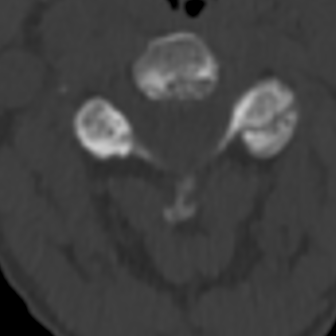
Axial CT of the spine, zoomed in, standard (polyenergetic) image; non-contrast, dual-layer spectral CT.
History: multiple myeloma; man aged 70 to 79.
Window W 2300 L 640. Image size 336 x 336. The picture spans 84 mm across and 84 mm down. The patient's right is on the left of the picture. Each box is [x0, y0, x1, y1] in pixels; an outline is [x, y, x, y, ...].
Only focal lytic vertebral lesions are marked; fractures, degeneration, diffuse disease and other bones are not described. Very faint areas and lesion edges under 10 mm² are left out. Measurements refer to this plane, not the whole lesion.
The slice lies in the cervical spine.
The slice cuts parts of C3 and C4.
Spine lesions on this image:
No focal lytic lesion is marked on this image.